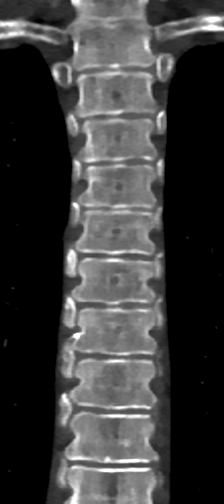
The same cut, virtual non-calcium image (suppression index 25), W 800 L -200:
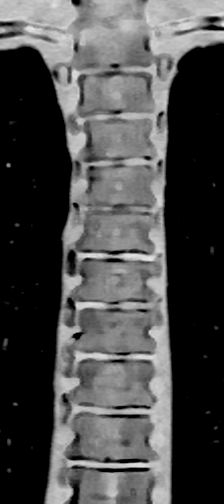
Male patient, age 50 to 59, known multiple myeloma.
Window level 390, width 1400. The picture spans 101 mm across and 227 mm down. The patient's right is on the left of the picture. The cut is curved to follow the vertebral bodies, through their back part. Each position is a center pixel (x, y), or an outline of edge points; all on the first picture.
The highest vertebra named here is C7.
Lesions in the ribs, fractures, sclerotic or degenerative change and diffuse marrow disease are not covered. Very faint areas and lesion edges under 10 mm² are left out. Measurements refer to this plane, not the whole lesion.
Top picture: coronal CT reformat of the spine, monoenergetic 40 keV image; non-contrast, dual-layer spectral CT.
The image shows C7 to T10.
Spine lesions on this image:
- Focal osteolytic lesion, 5 by 3 mm, at center (127, 27).
- Focal osteolytic lesion, 10 by 4 mm, at center (112, 485).